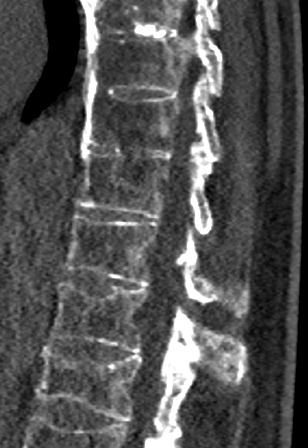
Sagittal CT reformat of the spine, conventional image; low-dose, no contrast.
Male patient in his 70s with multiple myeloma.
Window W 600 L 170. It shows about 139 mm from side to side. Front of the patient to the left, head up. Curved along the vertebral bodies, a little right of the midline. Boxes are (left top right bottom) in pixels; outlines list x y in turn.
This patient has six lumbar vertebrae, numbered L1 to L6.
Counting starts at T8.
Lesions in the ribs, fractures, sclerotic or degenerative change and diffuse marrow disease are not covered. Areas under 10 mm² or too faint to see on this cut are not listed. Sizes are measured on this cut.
Levels shown: T8 to L3.
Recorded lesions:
Partly visible focal lytic lesion, outline (113 0 121 1 121 7 113 15 128 18 130 23 127 26 117 28 104 22 100 18 107 15 106 8 108 2). 49 x 31 mm focal lytic lesion, outline (104 42 134 42 140 55 149 55 154 49 162 52 153 53 162 56 163 67 153 60 138 61 140 70 130 73 127 83 116 82 106 90 114 102 148 108 145 112 151 118 136 121 143 135 140 143 121 143 110 129 105 139 95 136 98 46). 19 x 10 mm focal lytic lesion, seen as 2 separate areas, of which the first was measured, (87 158 110 199) and (120 150 145 184). 16 x 9 mm focal lytic lesion, outline (91 225 97 228 105 228 100 231 91 230 103 238 100 241 101 244 95 245 94 249 90 249 86 255 83 255 84 250 79 241 89 237). 12 x 8 mm focal lytic lesion, at (88 316 114 334).
Summary: five focal lytic lesions.